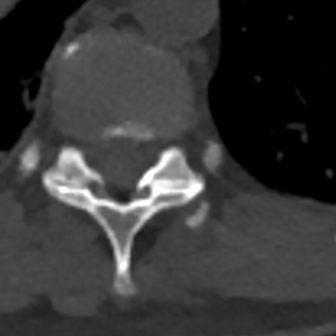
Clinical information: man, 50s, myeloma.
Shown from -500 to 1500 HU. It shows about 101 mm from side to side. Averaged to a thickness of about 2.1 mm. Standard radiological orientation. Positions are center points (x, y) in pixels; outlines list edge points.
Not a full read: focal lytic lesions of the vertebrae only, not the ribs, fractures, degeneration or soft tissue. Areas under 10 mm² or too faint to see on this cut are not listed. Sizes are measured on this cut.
Axial CT slice, enlarged on the vertebra, monoenergetic 40 keV image; unenhanced low-dose dual-energy scan.
Region: thoracic spine.
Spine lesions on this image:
No focal lytic lesion is marked on this image.